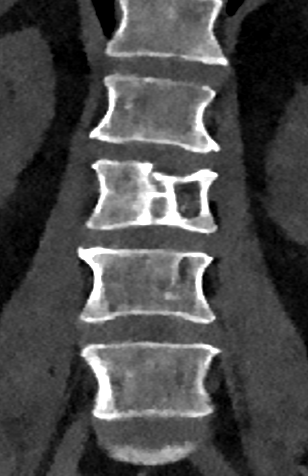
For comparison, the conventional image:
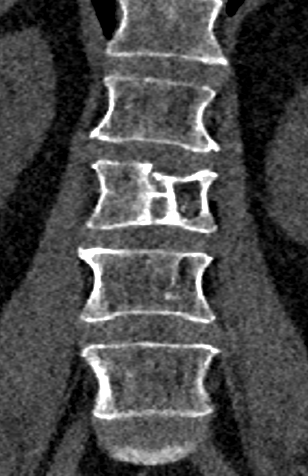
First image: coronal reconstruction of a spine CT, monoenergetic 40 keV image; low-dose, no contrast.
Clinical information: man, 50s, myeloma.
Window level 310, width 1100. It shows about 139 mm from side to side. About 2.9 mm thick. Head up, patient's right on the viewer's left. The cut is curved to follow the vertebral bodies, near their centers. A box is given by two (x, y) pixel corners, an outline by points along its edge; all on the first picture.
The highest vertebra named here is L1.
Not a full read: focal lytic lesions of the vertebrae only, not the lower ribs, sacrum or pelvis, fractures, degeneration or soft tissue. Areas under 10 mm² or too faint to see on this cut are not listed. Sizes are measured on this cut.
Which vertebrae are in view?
Levels shown: L1 to L5.
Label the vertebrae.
L1: (107, 0)-(227, 63)
L2: (90, 75)-(219, 151)
L3: (87, 161)-(216, 232)
L4: (79, 248)-(214, 323)
L5: (81, 342)-(217, 419)
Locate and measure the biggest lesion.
17 x 12 mm osteolytic lesion, in 2 parts (size of the first), (174, 181)-(200, 217) and (151, 198)-(167, 217).
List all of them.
10 x 7 mm osteolytic lesion, in 2 parts (size of the first), (133, 96)-(151, 111) and (116, 96)-(125, 111).
17 x 12 mm osteolytic lesion, in 2 parts (size of the first), (174, 181)-(200, 217) and (151, 198)-(167, 217).
12 x 6 mm osteolytic lesion, at (178, 257)-(193, 282).
8 x 6 mm osteolytic lesion, at (111, 377)-(123, 391).